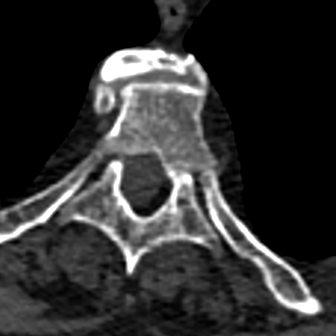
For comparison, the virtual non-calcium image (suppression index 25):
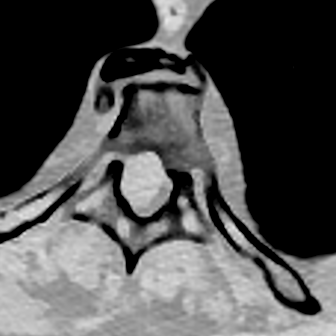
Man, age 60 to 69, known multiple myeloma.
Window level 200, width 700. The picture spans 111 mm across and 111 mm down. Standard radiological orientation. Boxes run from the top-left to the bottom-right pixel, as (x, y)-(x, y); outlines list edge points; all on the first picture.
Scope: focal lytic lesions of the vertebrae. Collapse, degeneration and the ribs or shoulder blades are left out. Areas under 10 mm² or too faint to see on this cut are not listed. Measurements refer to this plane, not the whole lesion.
First image: axial CT slice, enlarged on the vertebra, conventional image; low-dose, no contrast.
Thoracic spine.
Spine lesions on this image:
5 x 4 mm osteolytic lesion, at (117, 220)-(128, 234). Osteolytic lesion, 4 x 3 mm, at (183, 217)-(193, 229).
Summary: two osteolytic lesions.